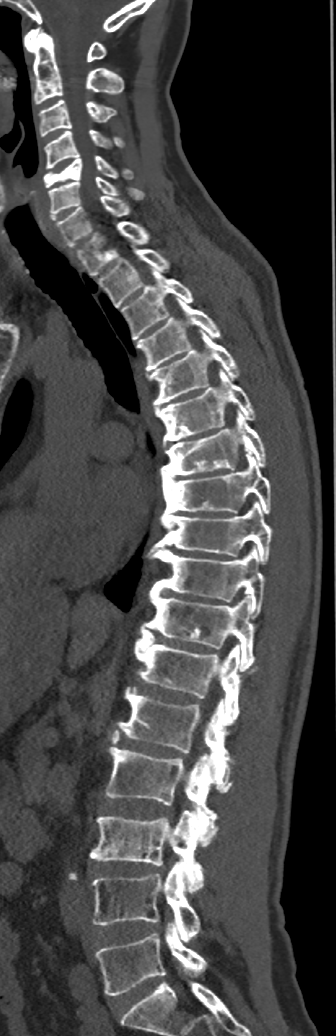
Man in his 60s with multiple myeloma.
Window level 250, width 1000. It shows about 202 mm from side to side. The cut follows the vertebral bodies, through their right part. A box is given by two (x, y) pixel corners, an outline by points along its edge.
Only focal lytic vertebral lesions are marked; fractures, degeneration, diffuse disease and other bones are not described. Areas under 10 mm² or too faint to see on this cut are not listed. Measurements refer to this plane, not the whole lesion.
Spine CT, sagittal reformat, standard (polyenergetic) image; unenhanced low-dose dual-energy scan.
Vertebrae in view: C1 to L5.
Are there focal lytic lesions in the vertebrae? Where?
[{"label": "osteolytic lesion", "size": "7 x 6 mm", "location": "(39, 68)-(48, 77)"},
{"label": "osteolytic lesion", "size": "5 x 3 mm", "location": "(100, 245)-(107, 250)"},
{"label": "osteolytic lesion", "size": "4 x 3 mm", "location": "(186, 579)-(191, 585)"},
{"label": "osteolytic lesion", "size": "8 x 6 mm", "location": "(199, 626)-(209, 638)"},
{"label": "osteolytic lesion", "size": "16 x 6 mm", "location": "(100, 890)-(109, 915)"},
{"label": "osteolytic lesion", "size": "4 x 4 mm", "location": "(145, 897)-(151, 903)"},
{"label": "osteolytic lesion", "size": "6 x 5 mm", "location": "(147, 909)-(154, 917)"}]